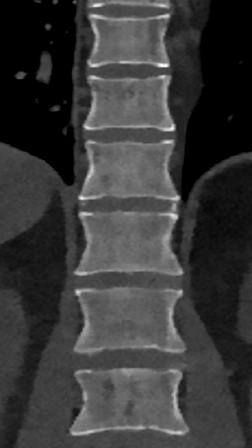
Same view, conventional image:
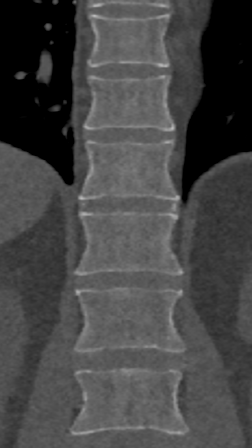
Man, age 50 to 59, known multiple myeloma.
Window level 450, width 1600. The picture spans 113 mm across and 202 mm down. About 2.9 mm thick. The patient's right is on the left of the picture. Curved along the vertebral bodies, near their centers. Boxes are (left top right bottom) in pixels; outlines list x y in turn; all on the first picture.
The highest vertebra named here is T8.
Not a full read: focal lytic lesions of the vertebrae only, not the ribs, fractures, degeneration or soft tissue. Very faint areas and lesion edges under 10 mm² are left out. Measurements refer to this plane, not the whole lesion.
First image: coronal CT reformat of the spine, 40 keV virtual monoenergetic image; low-dose technique without contrast.
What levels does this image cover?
Vertebrae in view: T8 to L2.
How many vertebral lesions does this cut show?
Two lytic lesions.
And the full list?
9 x 5 mm lytic lesion, at (148 19 158 38).
6 x 4 mm lytic lesion, at (102 380 114 390).